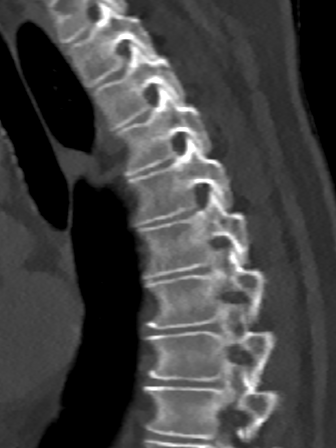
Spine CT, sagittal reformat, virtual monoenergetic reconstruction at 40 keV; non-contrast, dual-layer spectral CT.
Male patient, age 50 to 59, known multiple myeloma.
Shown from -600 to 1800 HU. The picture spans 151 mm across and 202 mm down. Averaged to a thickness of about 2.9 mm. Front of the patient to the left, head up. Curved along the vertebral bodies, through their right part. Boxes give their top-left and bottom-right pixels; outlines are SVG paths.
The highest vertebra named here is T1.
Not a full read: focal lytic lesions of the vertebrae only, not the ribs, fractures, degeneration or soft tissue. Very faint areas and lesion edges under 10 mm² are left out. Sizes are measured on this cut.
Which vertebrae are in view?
Levels shown: T1 to T10.
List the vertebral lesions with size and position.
Partly shown focal osteolytic lesion, at x1=54 y1=0 x2=70 y2=13.
8 by 5 mm focal osteolytic lesion, at x1=250 y1=397 x2=263 y2=409.